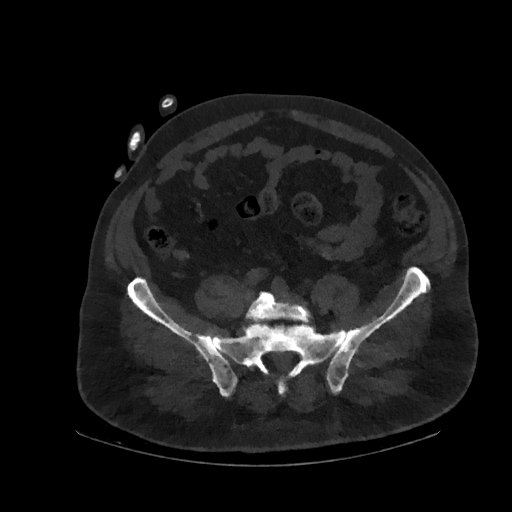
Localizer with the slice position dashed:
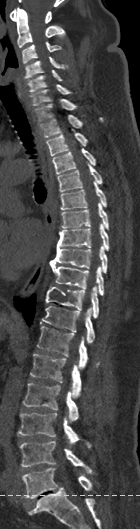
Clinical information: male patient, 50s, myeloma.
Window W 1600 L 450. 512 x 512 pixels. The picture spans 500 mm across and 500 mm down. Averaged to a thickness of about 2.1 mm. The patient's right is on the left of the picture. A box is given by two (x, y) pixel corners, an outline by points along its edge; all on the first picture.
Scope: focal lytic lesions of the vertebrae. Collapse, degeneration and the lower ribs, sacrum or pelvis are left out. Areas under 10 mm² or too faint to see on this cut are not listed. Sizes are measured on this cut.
Top picture: CT, axial slice, full field of view, virtual monoenergetic reconstruction at 40 keV; low-dose technique without contrast.
This is L5.
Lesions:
No lytic lesion was outlined on this cut.